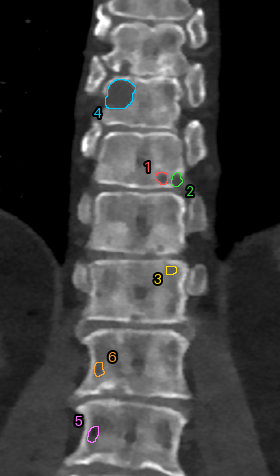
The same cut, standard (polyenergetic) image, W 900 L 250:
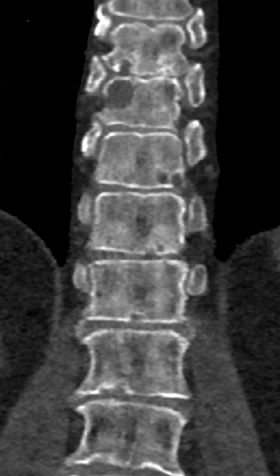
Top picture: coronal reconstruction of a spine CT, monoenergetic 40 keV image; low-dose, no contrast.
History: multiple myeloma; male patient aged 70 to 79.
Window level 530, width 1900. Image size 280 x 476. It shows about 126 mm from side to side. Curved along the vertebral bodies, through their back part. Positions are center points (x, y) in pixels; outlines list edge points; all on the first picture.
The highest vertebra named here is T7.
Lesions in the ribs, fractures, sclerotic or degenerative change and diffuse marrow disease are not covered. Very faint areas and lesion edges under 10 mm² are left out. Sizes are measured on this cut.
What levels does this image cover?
The image shows T7 to L2.
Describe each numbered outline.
1. 5 x 4 mm focal osteolytic lesion, at center (161, 178).
2. 6 x 4 mm focal osteolytic lesion, at center (176, 179).
3. 4 x 3 mm focal osteolytic lesion, at center (171, 270).
4. 15 x 12 mm focal osteolytic lesion, at center (120, 93).
5. 7 x 4 mm focal osteolytic lesion, at center (92, 434).
6. 6 x 4 mm focal osteolytic lesion, at center (99, 369).